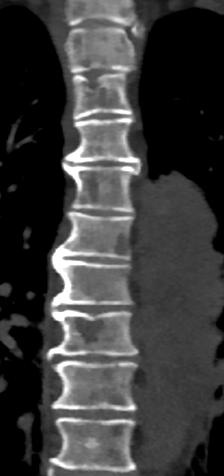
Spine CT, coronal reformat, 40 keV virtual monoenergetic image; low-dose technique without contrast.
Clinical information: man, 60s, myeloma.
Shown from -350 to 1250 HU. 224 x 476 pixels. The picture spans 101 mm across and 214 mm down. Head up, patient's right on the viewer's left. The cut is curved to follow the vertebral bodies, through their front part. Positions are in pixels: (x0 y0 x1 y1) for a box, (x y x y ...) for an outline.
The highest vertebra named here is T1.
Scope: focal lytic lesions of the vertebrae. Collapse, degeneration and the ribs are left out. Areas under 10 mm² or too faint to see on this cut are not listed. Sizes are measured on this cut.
The image shows T1 to T10.
Lesions:
Focal osteolytic lesion, 7 by 6 mm, at (72 1 85 14). 6 by 3 mm focal osteolytic lesion, at (119 8 131 15). Focal osteolytic lesion, 6 by 4 mm, at (73 36 81 49). Focal osteolytic lesion, 7 by 4 mm, at (116 37 126 51). Focal osteolytic lesion, 6 by 5 mm, at (85 77 98 88). Focal osteolytic lesion, 15 by 9 mm, outline (102 88 105 91 105 97 107 99 113 98 113 94 115 93 118 95 118 100 110 107 95 104 89 108 89 99 97 99). 13 by 6 mm focal osteolytic lesion, at (86 173 98 201). 9 by 6 mm focal osteolytic lesion, at (114 234 126 254). Focal osteolytic lesion, 4 by 3 mm, at (120 269 127 276). 14 by 12 mm focal osteolytic lesion, outline (78 317 85 321 103 321 105 327 94 335 96 340 91 344 85 342 86 340 82 334 78 332 75 326 75 319). Focal osteolytic lesion, 5 by 3 mm, at (88 393 98 400). Focal osteolytic lesion, 6 by 5 mm, at (100 368 112 378). Focal osteolytic lesion, 9 by 5 mm, at (108 393 126 405). 11 by 6 mm focal osteolytic lesion, at (106 447 124 465). 6 by 5 mm focal osteolytic lesion, at (112 426 122 436).
In all, 15 focal osteolytic lesions on this image.